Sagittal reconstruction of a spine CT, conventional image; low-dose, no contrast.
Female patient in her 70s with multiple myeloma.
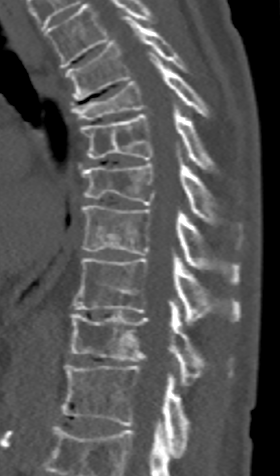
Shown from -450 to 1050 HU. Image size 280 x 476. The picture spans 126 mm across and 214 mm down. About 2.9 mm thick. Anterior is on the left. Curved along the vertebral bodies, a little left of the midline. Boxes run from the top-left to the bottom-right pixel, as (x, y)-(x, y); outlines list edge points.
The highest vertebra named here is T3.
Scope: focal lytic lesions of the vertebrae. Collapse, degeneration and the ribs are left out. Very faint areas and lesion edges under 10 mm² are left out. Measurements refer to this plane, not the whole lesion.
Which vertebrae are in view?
The image shows T3 to L1.
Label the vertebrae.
T3: (26, 0)-(80, 29)
T4: (44, 0)-(152, 66)
T5: (65, 18)-(185, 100)
T6: (72, 54)-(208, 120)
T7: (81, 111)-(212, 168)
T8: (83, 152)-(214, 219)
T9: (83, 206)-(236, 281)
T10: (74, 256)-(238, 321)
T11: (72, 302)-(203, 383)
T12: (61, 365)-(189, 457)
L1: (44, 424)-(169, 475)
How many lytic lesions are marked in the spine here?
Ten focal osteolytic lesions.
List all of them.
Partly shown focal osteolytic lesion, at (33, 0)-(52, 19).
14 x 6 mm focal osteolytic lesion, in 2 parts (size of the first), outline (59, 27) (64, 32) (65, 37) (69, 40) (67, 46) (71, 56) (63, 54) (59, 49) (59, 45) (50, 34) and (77, 40)-(84, 47).
8 x 5 mm focal osteolytic lesion, at (81, 12)-(93, 28).
14 x 7 mm focal osteolytic lesion, in 2 parts (size of the first), (117, 128)-(145, 144) and (94, 130)-(110, 152).
11 x 8 mm focal osteolytic lesion, in 2 parts (size of the first), (109, 173)-(131, 191) and (96, 173)-(106, 184).
5 x 4 mm focal osteolytic lesion, at (142, 186)-(151, 195).
5 x 3 mm focal osteolytic lesion, at (139, 236)-(145, 247).
18 x 7 mm focal osteolytic lesion, in 2 parts (size of the first), (85, 262)-(101, 301) and (135, 262)-(142, 287).
16 x 12 mm focal osteolytic lesion, at (78, 322)-(112, 349).
Partly shown focal osteolytic lesion, in 2 parts, (87, 444)-(112, 475) and (55, 440)-(79, 469).